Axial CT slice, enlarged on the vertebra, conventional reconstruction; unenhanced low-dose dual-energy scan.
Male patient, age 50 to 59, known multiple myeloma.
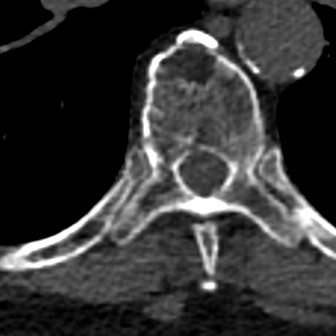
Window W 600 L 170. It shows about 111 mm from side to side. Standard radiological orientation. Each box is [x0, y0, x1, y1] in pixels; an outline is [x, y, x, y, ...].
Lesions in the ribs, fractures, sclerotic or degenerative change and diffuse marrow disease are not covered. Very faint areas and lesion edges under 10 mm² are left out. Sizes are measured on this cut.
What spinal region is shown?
Region: thoracic spine.
Vertebra: [111, 31, 300, 246].
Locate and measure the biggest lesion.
- Lytic lesion, 19 x 14 mm, at [159, 43, 214, 84].